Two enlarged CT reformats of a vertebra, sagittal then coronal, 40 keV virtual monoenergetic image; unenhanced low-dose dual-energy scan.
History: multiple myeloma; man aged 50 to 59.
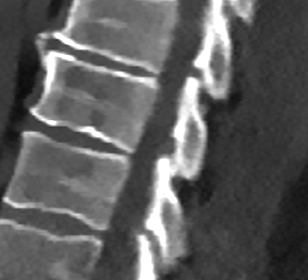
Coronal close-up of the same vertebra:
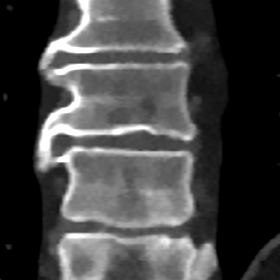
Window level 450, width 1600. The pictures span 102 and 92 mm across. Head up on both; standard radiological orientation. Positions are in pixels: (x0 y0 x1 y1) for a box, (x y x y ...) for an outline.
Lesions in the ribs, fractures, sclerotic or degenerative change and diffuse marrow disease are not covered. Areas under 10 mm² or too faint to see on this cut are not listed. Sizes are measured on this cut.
Thoracic spine.
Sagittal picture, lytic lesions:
- 0.6 x 0.3 cm focal osteolytic lesion, at (92 110 102 126).
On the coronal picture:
1.0 x 0.6 cm focal osteolytic lesion, at (107 107 136 125).
0.7 x 0.5 cm focal osteolytic lesion, at (140 95 156 114).
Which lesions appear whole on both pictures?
The lesion at (92 110 102 126) (sagittal) is the one at (107 107 136 125) (coronal): 3 mm front to back, 10 mm side to side, 6 mm tall.